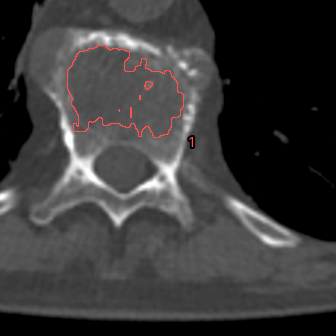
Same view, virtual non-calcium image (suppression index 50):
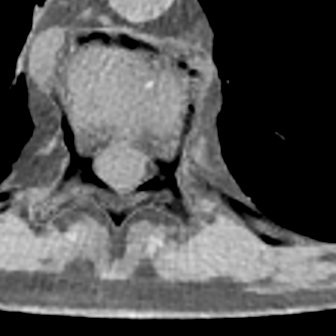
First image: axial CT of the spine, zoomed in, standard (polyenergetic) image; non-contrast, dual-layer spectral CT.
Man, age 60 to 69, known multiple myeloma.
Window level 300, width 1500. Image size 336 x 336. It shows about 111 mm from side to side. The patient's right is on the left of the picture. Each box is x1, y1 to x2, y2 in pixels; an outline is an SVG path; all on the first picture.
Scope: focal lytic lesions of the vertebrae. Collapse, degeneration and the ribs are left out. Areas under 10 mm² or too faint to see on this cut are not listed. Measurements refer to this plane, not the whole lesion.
Thoracic spine.
Vertebra: x1=32 y1=31 x2=203 y2=225.
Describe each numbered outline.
1. Focal osteolytic lesion, 40 mm, outline M98 46L128 52L125 72H133L142 59L151 72H169L182 105L179 114L170 118L166 133L154 136L145 125L139 135L134 122L104 124L101 116L89 120L84 130H74L79 115L68 88V70L80 52Z; attenuation near 40 HU.